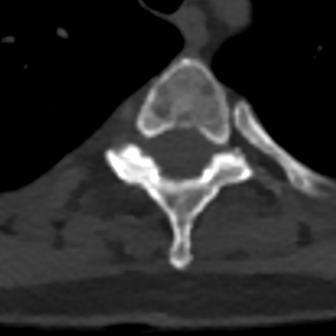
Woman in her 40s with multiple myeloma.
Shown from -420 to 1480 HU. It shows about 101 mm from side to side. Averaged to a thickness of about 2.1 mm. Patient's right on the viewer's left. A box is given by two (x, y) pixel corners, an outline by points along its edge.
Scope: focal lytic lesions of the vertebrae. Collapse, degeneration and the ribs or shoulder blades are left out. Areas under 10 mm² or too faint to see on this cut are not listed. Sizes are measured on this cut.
Transverse CT image centered on the spine, virtual monoenergetic reconstruction at 40 keV; low-dose technique without contrast.
Region: thoracic spine.
Recorded lesions:
5 x 4 mm lytic lesion, at (154, 105)-(169, 117).
Total: one lytic lesion.